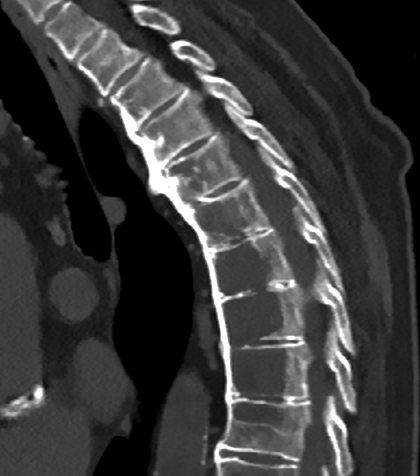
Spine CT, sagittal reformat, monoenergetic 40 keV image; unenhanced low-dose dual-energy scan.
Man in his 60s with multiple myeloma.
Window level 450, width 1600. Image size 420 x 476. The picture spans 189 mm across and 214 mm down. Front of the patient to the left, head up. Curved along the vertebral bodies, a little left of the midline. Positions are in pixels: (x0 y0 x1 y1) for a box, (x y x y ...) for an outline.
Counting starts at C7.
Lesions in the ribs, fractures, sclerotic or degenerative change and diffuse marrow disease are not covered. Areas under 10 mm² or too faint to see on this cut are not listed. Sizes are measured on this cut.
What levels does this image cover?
Levels shown: C7 to T11.
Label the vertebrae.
C7: (17 0 61 22)
T1: (45 2 100 60)
T2: (77 4 179 94)
T3: (110 41 213 134)
T4: (130 71 252 181)
T5: (151 104 290 212)
T6: (183 153 319 248)
T7: (203 208 341 297)
T8: (215 241 352 351)
T9: (221 330 356 411)
T10: (214 398 354 475)
T11: (216 458 298 475)
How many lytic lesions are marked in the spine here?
Four osteolytic lesions.
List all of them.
- 45 mm osteolytic lesion, outline (247 241 260 257 267 258 265 290 276 295 283 324 258 339 230 339 225 303 256 292 222 292 216 258 218 252).
- 30 mm osteolytic lesion, outline (267 348 285 349 287 378 281 394 243 395 234 383 231 351).
- 22 mm osteolytic lesion, outline (238 403 267 404 272 406 280 413 280 424 264 424 262 422 249 422 243 419 237 419 234 416 234 408).
- Partly shown osteolytic lesion, outline (241 464 257 468 273 469 278 471 278 475 231 475 232 472 237 472 242 468).